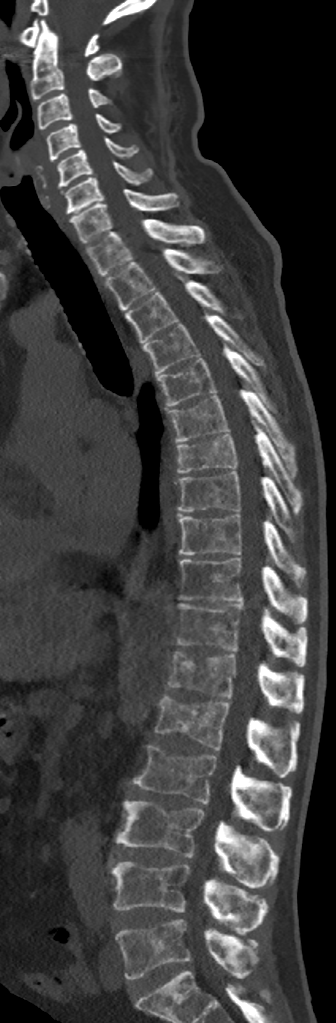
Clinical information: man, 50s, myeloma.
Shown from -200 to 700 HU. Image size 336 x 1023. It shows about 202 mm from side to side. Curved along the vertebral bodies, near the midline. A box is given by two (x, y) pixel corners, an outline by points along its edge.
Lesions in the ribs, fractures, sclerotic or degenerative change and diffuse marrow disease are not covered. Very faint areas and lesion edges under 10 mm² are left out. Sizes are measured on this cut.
Spine CT, sagittal reformat, monoenergetic 120 keV image; unenhanced low-dose dual-energy scan.
The image shows C1 to L5.
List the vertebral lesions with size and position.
| Label | Size on this cut | Position |
|---|---|---|
| focal osteolytic lesion | 5 x 3 mm | (38, 72)-(45, 77) |
| focal osteolytic lesion | 6 x 3 mm | (42, 102)-(49, 110) |
| focal osteolytic lesion | 7 x 4 mm | (65, 170)-(71, 179) |
| focal osteolytic lesion | 10 x 4 mm | (72, 191)-(81, 204) |
| focal osteolytic lesion | 9 x 6 mm | (81, 223)-(95, 233) |
| focal osteolytic lesion | 14 x 6 mm | (94, 247)-(106, 268) |
| focal osteolytic lesion | 16 x 7 mm | in 2 parts (size of the first), (113, 278)-(128, 303) and (130, 270)-(144, 281) |
| focal osteolytic lesion | 18 x 10 mm | in 2 parts (size of the first), (133, 307)-(150, 337) and (154, 319)-(159, 324) |
| focal osteolytic lesion | 16 x 10 mm | (152, 343)-(174, 365) |
| focal osteolytic lesion | 20 x 13 mm | in 3 parts (size of the first), outline (168, 376) (171, 376) (173, 379) (179, 378) (183, 382) (181, 383) (181, 385) (185, 387) (181, 388) (183, 390) (188, 390) (192, 384) (195, 384) (197, 389) (195, 392) (185, 390) (184, 392) (187, 395) (181, 393) (178, 396) (179, 398) (176, 399) (174, 397) (177, 397) (177, 394) (174, 393) (173, 395) (171, 395) (171, 388) (166, 382) (166, 378), (201, 378)-(208, 393) and (195, 364)-(202, 371) |
| focal osteolytic lesion | 5 x 3 mm | (183, 429)-(187, 436) |
| focal osteolytic lesion | 6 x 4 mm | (209, 420)-(216, 428) |
| focal osteolytic lesion | 17 x 11 mm | in 2 parts (size of the first), (185, 480)-(206, 504) and (215, 480)-(226, 489) |
| focal osteolytic lesion | 14 x 10 mm | in 3 parts (size of the first), (187, 534)-(209, 550), (223, 523)-(237, 544) and (206, 528)-(213, 534) |
| focal osteolytic lesion | 26 x 20 mm | outline (207, 564) (211, 565) (212, 570) (208, 578) (213, 585) (220, 589) (220, 591) (212, 592) (208, 596) (184, 592) (188, 576) (185, 572) (185, 566) (199, 565) (203, 567) |
| focal osteolytic lesion | 23 x 12 mm | outline (187, 610) (193, 610) (195, 614) (195, 619) (192, 624) (195, 627) (201, 623) (201, 614) (203, 612) (211, 613) (213, 616) (222, 620) (216, 620) (212, 624) (210, 624) (208, 627) (211, 631) (198, 630) (191, 627) (188, 623) (185, 617) (185, 613) |
| focal osteolytic lesion | 8 x 5 mm | (176, 657)-(187, 667) |
| focal osteolytic lesion | 7 x 4 mm | (218, 682)-(227, 689) |
| focal osteolytic lesion | 7 x 3 mm | (216, 709)-(222, 718) |
| focal osteolytic lesion | 8 x 6 mm | in 2 parts (size of the first), (174, 764)-(185, 773) and (153, 756)-(165, 762) |
| focal osteolytic lesion | 4 x 3 mm | (178, 781)-(184, 785) |
| focal osteolytic lesion | 16 x 10 mm | in 2 parts (size of the first), (190, 777)-(207, 797) and (200, 760)-(211, 774) |
| focal osteolytic lesion | 6 x 4 mm | (268, 819)-(276, 825) |
| focal osteolytic lesion | 23 x 19 mm | in 2 parts (size of the first), outline (148, 807) (153, 807) (155, 809) (157, 813) (156, 815) (160, 820) (156, 823) (156, 827) (163, 829) (163, 835) (158, 840) (142, 840) (137, 837) (130, 837) (138, 833) (131, 831) (138, 827) (133, 824) (140, 818) (140, 813) and (180, 818)-(197, 828) |
| focal osteolytic lesion | 24 x 12 mm | in 2 parts (size of the first), (163, 868)-(183, 904) and (124, 875)-(159, 895) |
| focal osteolytic lesion | 8 x 6 mm | (128, 946)-(138, 958) |
| focal osteolytic lesion | 19 x 11 mm | (162, 928)-(185, 957) |